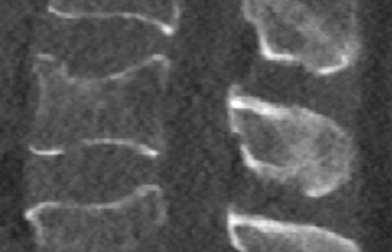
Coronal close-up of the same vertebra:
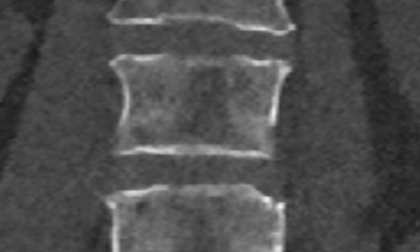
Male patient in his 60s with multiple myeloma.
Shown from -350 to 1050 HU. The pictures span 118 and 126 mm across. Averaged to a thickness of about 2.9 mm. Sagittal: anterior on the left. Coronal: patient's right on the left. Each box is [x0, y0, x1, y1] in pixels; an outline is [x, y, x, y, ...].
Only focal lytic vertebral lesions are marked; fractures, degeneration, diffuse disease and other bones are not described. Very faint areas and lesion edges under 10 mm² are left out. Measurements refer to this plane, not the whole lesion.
Sagittal and coronal CT close-ups of one vertebra, standard (polyenergetic) image; low-dose technique without contrast.
Lumbar spine.
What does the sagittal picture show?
23 mm focal osteolytic lesion, outline [146, 67, 155, 68, 155, 76, 165, 101, 161, 111, 152, 118, 152, 133, 148, 141, 141, 141, 127, 120, 133, 110, 123, 107, 112, 113, 107, 107, 110, 101, 119, 105, 123, 101, 123, 91, 105, 89, 104, 86, 108, 81, 122, 86, 134, 79, 137, 71].
Partly shown focal osteolytic lesion, outline [132, 213, 138, 213, 141, 218, 148, 218, 150, 213, 155, 214, 155, 218, 149, 222, 153, 226, 161, 227, 165, 241, 159, 246, 167, 251, 128, 251, 139, 243, 128, 229, 133, 226].
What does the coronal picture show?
Partly shown focal osteolytic lesion, at [119, 0, 136, 15].
7 mm focal osteolytic lesion, at [132, 126, 152, 143].
23 mm focal osteolytic lesion, outline [210, 67, 221, 70, 226, 81, 221, 97, 228, 115, 226, 120, 235, 133, 234, 137, 222, 143, 211, 143, 179, 131, 184, 123, 190, 121, 194, 112, 187, 99, 191, 93, 189, 89, 194, 72].
Partly shown focal osteolytic lesion, outline [188, 212, 202, 214, 209, 219, 209, 233, 216, 240, 215, 251, 178, 251, 183, 239, 193, 237, 189, 225, 179, 223].
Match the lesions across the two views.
Sagittal [104, 67, 165, 141] matches coronal [179, 67, 235, 143]; AP 18 mm, transverse 17 mm, craniocaudal 23 mm.